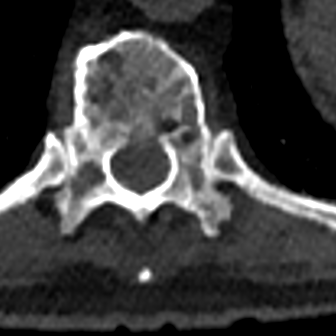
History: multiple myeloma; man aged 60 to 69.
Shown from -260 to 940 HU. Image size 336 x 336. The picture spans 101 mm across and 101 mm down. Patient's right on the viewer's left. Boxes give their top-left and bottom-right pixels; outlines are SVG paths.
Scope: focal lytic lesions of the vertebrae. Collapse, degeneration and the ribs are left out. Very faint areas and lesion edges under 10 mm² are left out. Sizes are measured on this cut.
Axial CT of the spine, zoomed in, monoenergetic 40 keV image; unenhanced low-dose dual-energy scan.
Region: thoracic spine.
Vertebra: x1=58 y1=32 x2=229 y2=235.
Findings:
- 12 x 7 mm focal osteolytic lesion, at x1=71 y1=162 x2=102 y2=197.
- 8 x 5 mm focal osteolytic lesion, outline M104 79L112 85V94H107L105 100L101 97L98 102H92L87 93H95L97 87H103Z.
- 7 x 4 mm focal osteolytic lesion, at x1=100 y1=51 x2=122 y2=69.
- 6 x 4 mm focal osteolytic lesion, at x1=159 y1=117 x2=176 y2=131.